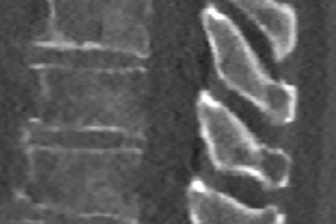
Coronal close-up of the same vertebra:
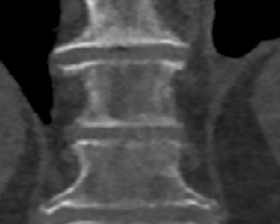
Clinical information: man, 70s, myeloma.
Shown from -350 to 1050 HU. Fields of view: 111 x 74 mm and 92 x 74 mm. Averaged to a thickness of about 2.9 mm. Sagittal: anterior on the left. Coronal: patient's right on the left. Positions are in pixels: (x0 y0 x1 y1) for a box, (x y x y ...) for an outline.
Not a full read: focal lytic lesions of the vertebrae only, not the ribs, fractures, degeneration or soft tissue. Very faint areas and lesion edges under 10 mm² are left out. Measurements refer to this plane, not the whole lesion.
Sagittal and coronal CT close-ups of one vertebra, conventional reconstruction; low-dose, no contrast.
Thoracic spine.
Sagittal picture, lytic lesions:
- Osteolytic lesion, 0.9 x 0.5 cm, outline (55 69 63 72 61 84 65 89 61 95 54 91 49 81 49 72).
- Osteolytic lesion, 0.7 x 0.5 cm, at (103 74 122 89).
- Osteolytic lesion, 0.8 x 0.5 cm, at (132 72 146 94).
- Osteolytic lesion, 0.7 x 0.6 cm, at (265 156 282 177).
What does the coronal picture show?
Osteolytic lesion, 1.4 x 0.8 cm, outline (130 64 138 66 142 70 142 75 132 81 130 90 121 101 117 101 114 99 114 83 111 74 116 70 124 74).
Osteolytic lesion, 0.8 x 0.7 cm, outline (156 175 165 177 169 182 166 194 161 198 149 196 149 179).
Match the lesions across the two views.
The lesion at (49 69 65 95) (sagittal) is the one at (111 64 142 101) (coronal): 5 mm front to back, 10 mm side to side, 12 mm tall.